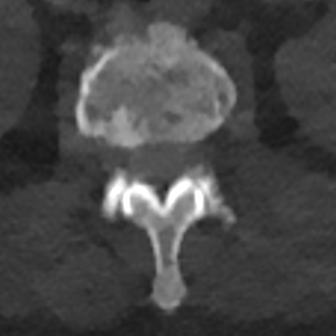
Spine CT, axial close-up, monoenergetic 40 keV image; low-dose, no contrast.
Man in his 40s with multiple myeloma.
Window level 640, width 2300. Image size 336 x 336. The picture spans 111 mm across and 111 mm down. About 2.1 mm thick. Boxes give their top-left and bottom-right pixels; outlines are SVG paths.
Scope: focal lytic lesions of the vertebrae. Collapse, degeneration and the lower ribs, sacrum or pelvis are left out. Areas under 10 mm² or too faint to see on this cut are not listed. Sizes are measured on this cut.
Region: lumbar spine.
The vertebra's cross-section is at x1=76 y1=31 x2=235 y2=308.
Findings:
4 x 4 mm lytic lesion, at x1=88 y1=105 x2=99 y2=117.